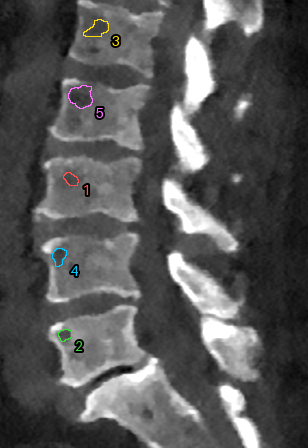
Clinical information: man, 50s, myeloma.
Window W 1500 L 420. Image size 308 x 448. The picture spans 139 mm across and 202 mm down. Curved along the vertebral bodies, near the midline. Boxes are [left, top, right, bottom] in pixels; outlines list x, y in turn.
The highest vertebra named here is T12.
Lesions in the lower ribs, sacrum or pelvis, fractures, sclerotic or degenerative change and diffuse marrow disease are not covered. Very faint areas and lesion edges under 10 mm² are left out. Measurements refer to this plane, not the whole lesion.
Spine CT, sagittal reformat, monoenergetic 40 keV image; low-dose, no contrast.
Vertebrae in view: T12 to L5.
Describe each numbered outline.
1. Focal lytic lesion, 0.7 x 0.4 cm, at [64, 173, 77, 184].
2. Focal lytic lesion, 0.5 x 0.4 cm, at [59, 330, 70, 340].
3. Focal lytic lesion, 1.2 x 0.7 cm, at [84, 20, 107, 35].
4. Focal lytic lesion, 0.8 x 0.5 cm, at [53, 249, 65, 265].
5. Focal lytic lesion, 1.1 x 0.9 cm, outline [82, 86, 90, 87, 88, 91, 91, 101, 89, 104, 80, 107, 75, 102, 71, 101, 69, 94, 72, 89, 78, 89].